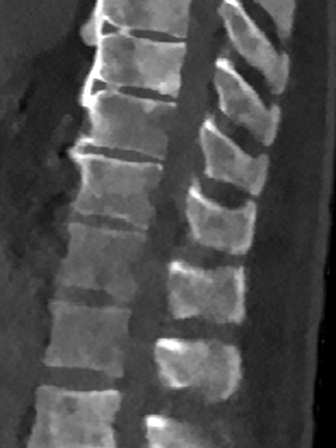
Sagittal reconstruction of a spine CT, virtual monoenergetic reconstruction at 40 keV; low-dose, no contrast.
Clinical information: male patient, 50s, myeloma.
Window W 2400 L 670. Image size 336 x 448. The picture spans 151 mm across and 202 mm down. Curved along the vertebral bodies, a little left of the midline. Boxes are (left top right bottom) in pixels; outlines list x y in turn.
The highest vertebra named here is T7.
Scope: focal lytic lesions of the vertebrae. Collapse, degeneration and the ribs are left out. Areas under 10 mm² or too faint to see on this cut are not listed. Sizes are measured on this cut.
Levels shown: T7 to L2.
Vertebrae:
T7: (255 0 294 37); T8: (93 0 287 92); T9: (80 19 279 145); T10: (74 90 268 194); T11: (71 151 255 254); T12: (58 224 244 321); L1: (45 301 240 400); L2: (28 387 202 447)
Findings:
Focal osteolytic lesion, 5 mm, at (124 42 133 49). 6 mm focal osteolytic lesion, at (95 276 105 288). Focal osteolytic lesion, 9 mm, at (61 395 74 412).
Total: three focal osteolytic lesions. Largest: 9 mm.